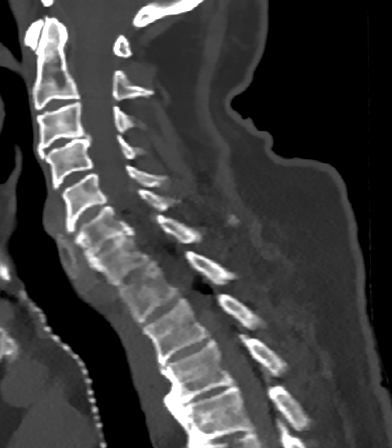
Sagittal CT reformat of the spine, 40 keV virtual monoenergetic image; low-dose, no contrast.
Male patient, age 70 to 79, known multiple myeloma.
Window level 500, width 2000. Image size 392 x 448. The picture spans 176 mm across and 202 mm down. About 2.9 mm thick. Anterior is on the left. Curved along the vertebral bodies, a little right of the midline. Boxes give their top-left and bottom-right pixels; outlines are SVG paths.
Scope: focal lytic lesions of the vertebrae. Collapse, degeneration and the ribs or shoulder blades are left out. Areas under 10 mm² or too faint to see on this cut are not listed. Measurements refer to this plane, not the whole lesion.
Vertebrae in view: C1 to T5.
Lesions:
[{"label": "osteolytic lesion", "size": "8 by 5 mm", "location": "x1=52 y1=71 x2=64 y2=87"},
{"label": "osteolytic lesion", "size": "partly visible", "location": "x1=228 y1=442 x2=242 y2=447"}]